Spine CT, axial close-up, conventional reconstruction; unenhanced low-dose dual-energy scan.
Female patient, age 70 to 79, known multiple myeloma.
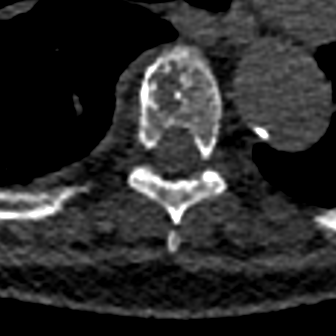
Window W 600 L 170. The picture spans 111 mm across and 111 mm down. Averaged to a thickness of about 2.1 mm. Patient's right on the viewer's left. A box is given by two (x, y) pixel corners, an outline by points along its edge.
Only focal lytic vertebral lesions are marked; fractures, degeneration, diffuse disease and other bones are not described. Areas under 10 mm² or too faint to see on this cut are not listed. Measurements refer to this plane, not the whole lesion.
Region: thoracic spine.
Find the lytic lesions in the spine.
Focal osteolytic lesion, 16 mm, outline (172, 64) (176, 64) (181, 69) (179, 74) (181, 86) (173, 92) (179, 105) (173, 112) (163, 112) (155, 98) (157, 83) (152, 75) (154, 73) (167, 75) (171, 71).